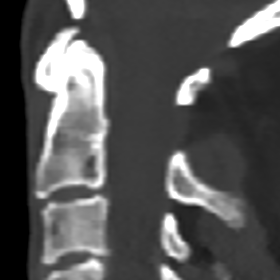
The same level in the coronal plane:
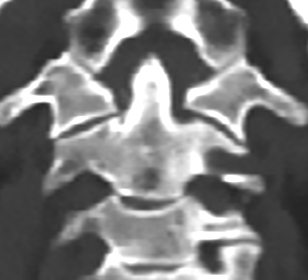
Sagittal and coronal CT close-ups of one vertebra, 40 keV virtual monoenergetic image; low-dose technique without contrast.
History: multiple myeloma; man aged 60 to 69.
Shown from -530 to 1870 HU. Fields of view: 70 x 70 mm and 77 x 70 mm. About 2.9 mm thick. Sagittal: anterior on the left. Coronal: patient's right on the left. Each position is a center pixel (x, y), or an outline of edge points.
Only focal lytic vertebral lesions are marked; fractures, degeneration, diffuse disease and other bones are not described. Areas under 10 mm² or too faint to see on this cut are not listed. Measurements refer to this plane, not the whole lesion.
The pictures show the cervical spine.
Centered on C2. Also in view: C1, C3 and C4.
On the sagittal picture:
5 x 3 mm focal lytic lesion, at center (88, 166).
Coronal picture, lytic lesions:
8 x 5 mm focal lytic lesion, at center (147, 178).
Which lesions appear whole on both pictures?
The lesion at center (88, 166) (sagittal) is the one at center (147, 178) (coronal).